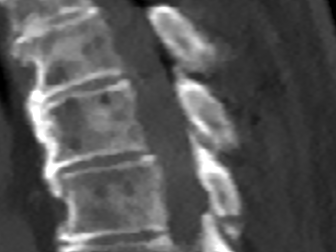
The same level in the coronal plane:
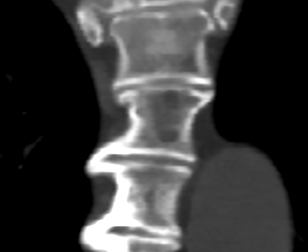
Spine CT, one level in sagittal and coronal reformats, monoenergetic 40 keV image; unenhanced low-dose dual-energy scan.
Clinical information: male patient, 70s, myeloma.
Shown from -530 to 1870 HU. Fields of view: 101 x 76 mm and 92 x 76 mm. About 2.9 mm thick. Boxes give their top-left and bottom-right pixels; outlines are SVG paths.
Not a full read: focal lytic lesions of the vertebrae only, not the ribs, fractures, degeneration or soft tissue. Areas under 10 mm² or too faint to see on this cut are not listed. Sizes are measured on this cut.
Region: thoracic spine.
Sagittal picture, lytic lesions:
0.6 x 0.4 cm focal osteolytic lesion, at x1=47 y1=67 x2=65 y2=84.
0.6 x 0.4 cm focal osteolytic lesion, at x1=93 y1=35 x2=105 y2=52.
1.6 x 0.8 cm focal osteolytic lesion, at x1=54 y1=97 x2=81 y2=150.
0.9 x 0.4 cm focal osteolytic lesion, in 2 parts (size of the first), x1=91 y1=208 x2=116 y2=224 and x1=95 y1=184 x2=107 y2=197.
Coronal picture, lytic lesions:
0.5 x 0.4 cm focal osteolytic lesion, at x1=182 y1=59 x2=196 y2=71.
1.6 x 0.8 cm focal osteolytic lesion, at x1=152 y1=90 x2=178 y2=143.
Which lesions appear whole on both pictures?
The lesion at x1=54 y1=97 x2=81 y2=150 (sagittal) is the one at x1=152 y1=90 x2=178 y2=143 (coronal): 8 mm front to back, 8 mm side to side, 16 mm tall.